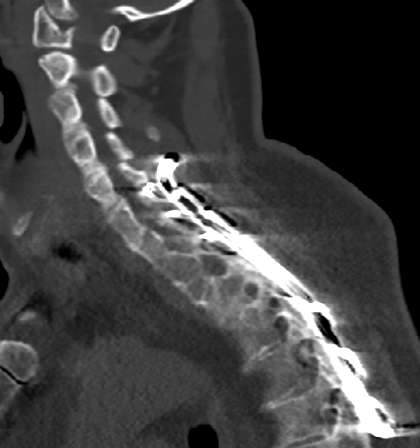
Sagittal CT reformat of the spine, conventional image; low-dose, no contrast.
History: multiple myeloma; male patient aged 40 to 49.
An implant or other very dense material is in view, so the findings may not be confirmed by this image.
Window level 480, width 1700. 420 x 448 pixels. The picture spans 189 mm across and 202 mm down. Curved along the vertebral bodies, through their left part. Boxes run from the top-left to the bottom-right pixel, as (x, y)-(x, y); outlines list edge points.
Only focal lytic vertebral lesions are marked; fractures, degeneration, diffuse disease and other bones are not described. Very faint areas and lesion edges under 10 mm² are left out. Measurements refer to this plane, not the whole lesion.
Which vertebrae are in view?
Vertebrae in view: C1 to T6.
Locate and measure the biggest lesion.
No focal lytic lesion is marked on this image.